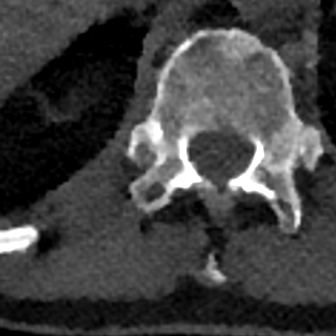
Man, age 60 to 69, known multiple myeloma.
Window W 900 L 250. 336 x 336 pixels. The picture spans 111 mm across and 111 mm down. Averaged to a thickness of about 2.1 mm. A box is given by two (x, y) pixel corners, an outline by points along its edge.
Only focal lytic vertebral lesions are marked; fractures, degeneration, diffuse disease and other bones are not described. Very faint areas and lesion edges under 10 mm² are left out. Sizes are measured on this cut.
Transverse CT image centered on the spine, 40 keV virtual monoenergetic image; low-dose technique without contrast.
Thoracic spine.
Vertebra: (129, 30)-(302, 232).
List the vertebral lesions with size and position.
7 by 5 mm osteolytic lesion, at (192, 39)-(211, 55).
Total: one osteolytic lesion.